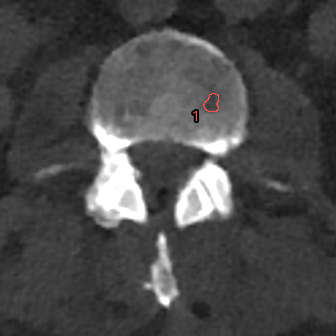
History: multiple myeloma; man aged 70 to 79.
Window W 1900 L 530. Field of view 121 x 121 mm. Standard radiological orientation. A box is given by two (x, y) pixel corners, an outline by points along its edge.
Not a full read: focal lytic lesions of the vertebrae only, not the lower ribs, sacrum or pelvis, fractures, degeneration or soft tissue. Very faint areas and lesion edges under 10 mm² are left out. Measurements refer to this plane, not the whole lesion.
Axial CT of the spine, zoomed in, 40 keV virtual monoenergetic image; unenhanced low-dose dual-energy scan.
Region: lumbar spine.
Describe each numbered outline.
1. 6 x 5 mm focal osteolytic lesion, at (204, 94)-(217, 110).